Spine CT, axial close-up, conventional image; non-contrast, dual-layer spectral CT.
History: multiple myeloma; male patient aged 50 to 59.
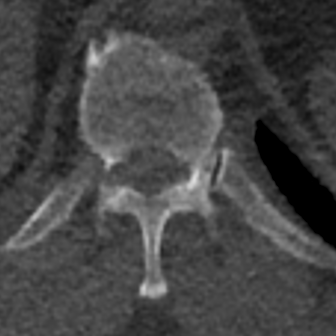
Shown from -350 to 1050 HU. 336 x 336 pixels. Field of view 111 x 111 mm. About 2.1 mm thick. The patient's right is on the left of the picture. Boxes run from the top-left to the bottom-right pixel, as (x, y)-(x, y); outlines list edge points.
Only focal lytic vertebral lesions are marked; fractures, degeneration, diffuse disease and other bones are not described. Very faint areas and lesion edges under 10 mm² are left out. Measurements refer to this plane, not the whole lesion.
The slice lies in the thoracic spine.
Level: T12.
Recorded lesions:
| Finding | Size | Location |
|---|---|---|
| osteolytic lesion | 18 x 5 mm | in 2 parts (size of the first), outline (133, 91) (144, 97) (153, 97) (157, 94) (175, 100) (177, 104) (168, 114) (161, 110) (155, 99) (149, 102) (126, 99) (125, 96) and (181, 86)-(198, 101) |